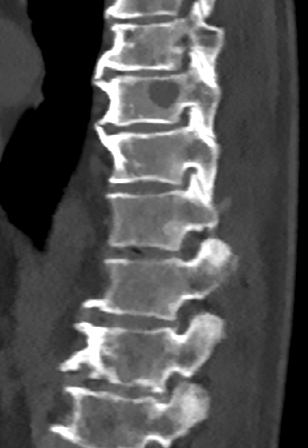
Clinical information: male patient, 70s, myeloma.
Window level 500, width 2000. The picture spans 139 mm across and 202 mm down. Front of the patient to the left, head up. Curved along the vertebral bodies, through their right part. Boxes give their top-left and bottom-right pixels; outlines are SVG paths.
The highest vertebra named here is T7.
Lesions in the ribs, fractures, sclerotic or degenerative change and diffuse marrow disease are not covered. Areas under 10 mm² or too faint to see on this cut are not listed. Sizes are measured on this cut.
Sagittal CT reformat of the spine, 40 keV virtual monoenergetic image; low-dose, no contrast.
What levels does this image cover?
The image shows T7 to L2.
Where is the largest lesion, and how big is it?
Focal lytic lesion, 1.4 x 1.3 cm, at x1=149 y1=79 x2=178 y2=107.
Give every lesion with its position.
- Focal lytic lesion, 1.4 x 1.3 cm, at x1=149 y1=79 x2=178 y2=107.
- Focal lytic lesion, 0.8 x 0.5 cm, at x1=127 y1=355 x2=140 y2=371.
- Focal lytic lesion, 0.7 x 0.5 cm, at x1=102 y1=416 x2=113 y2=429.